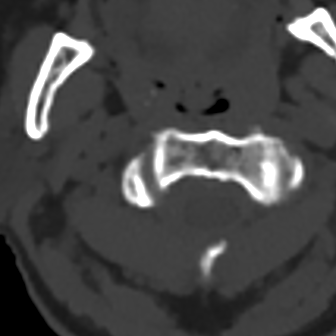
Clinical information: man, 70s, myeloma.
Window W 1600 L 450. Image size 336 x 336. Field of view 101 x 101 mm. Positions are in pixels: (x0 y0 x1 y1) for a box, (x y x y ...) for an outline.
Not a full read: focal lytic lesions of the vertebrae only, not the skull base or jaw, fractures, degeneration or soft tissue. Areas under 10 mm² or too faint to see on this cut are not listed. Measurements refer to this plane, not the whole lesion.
Transverse CT image centered on the spine, 40 keV virtual monoenergetic image; unenhanced low-dose dual-energy scan.
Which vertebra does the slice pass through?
The slice cuts parts of C1 and C2.
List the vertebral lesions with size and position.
1.0 x 0.7 cm osteolytic lesion, at (195 142 228 168).